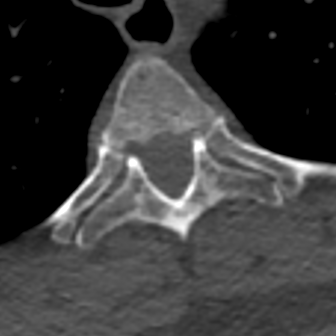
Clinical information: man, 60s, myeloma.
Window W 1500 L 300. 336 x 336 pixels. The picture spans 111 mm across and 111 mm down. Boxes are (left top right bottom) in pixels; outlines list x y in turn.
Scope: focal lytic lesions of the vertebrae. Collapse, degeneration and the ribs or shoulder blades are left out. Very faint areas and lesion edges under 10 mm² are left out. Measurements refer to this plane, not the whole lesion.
Axial CT of the spine, zoomed in, conventional reconstruction; unenhanced low-dose dual-energy scan.
Thoracic spine.
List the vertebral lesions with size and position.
No lytic lesion is recorded on this cut.